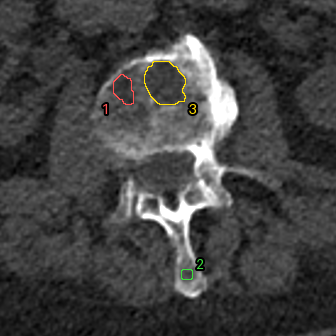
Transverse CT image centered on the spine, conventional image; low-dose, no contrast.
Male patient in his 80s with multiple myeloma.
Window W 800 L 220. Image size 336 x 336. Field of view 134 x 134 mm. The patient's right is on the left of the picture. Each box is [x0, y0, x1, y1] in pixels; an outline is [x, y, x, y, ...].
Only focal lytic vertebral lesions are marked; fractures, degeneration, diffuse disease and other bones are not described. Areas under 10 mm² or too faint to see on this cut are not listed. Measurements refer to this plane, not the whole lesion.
The slice lies in the lumbar spine.
Vertebra: [93, 35, 258, 222].
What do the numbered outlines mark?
1. 1.2 x 0.7 cm osteolytic lesion, at [114, 75, 132, 103]; about -10 HU inside.
2. 0.4 x 0.3 cm osteolytic lesion, at [182, 270, 191, 278].
3. 1.9 x 1.5 cm osteolytic lesion, at [145, 62, 184, 103]; about 10 HU inside.